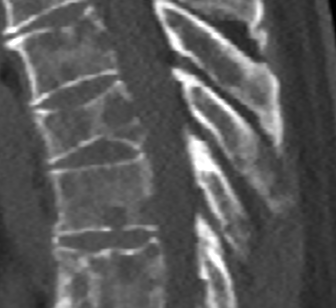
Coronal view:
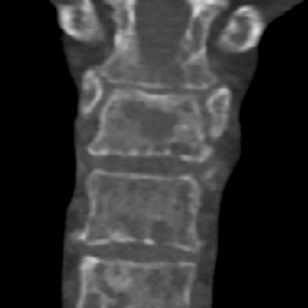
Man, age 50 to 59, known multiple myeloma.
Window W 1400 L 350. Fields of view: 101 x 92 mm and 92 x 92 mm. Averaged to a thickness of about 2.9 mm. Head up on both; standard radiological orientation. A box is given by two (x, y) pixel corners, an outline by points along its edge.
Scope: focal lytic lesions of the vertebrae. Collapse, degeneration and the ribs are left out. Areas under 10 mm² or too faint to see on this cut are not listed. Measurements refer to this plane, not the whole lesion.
Sagittal and coronal CT close-ups of one vertebra, standard (polyenergetic) image; unenhanced low-dose dual-energy scan.
The pictures show the thoracic spine.
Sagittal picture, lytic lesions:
| Label | Size on this cut | Position |
|---|---|---|
| lytic lesion | partly visible | (23, 0)-(41, 14) |
| lytic lesion | 8 x 5 mm | seen as 2 separate areas, of which the first was measured, (39, 31)-(64, 49) and (75, 19)-(91, 39) |
| lytic lesion | 4 x 3 mm | (62, 69)-(74, 80) |
| lytic lesion | 12 x 9 mm | (60, 109)-(90, 146) |
| lytic lesion | 15 x 11 mm | (104, 96)-(142, 140) |
| lytic lesion | 10 x 7 mm | (95, 205)-(126, 230) |
| lytic lesion | 7 x 5 mm | (140, 201)-(155, 222) |
| lytic lesion | 7 x 4 mm | (72, 275)-(87, 296) |
| lytic lesion | 8 x 7 mm | seen as 2 separate areas, of which the first was measured, (117, 257)-(139, 282) and (144, 245)-(156, 259) |
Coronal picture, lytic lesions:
| Label | Size on this cut | Position |
|---|---|---|
| lytic lesion | 26 x 11 mm | outline (129, 101) (136, 101) (149, 109) (175, 117) (177, 120) (169, 137) (163, 142) (166, 145) (185, 143) (197, 152) (172, 154) (168, 148) (156, 150) (154, 146) (162, 142) (143, 136) (137, 121) (125, 115) (125, 104) |
| lytic lesion | 22 x 8 mm | seen as 2 separate areas, of which the first was measured, outline (122, 215) (130, 221) (142, 224) (162, 221) (175, 231) (184, 231) (187, 242) (156, 244) (151, 237) (150, 228) (145, 225) (140, 226) (141, 239) (136, 242) (119, 220) and (177, 185)-(188, 203) |
| lytic lesion | partly visible | seen as 3 separate areas, outline (100, 281) (105, 282) (116, 293) (126, 295) (127, 302) (124, 307) (112, 307) (117, 300) (102, 289), (86, 295)-(98, 307) and (96, 263)-(105, 277) |
| lytic lesion | 7 x 5 mm | seen as 2 separate areas, of which the first was measured, (170, 269)-(185, 290) and (150, 277)-(166, 294) |
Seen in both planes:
Sagittal (104, 96)-(142, 140) matches coronal (125, 101)-(197, 154); AP 12 mm, transverse 22 mm, craniocaudal 16 mm.